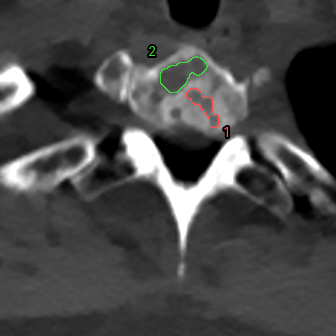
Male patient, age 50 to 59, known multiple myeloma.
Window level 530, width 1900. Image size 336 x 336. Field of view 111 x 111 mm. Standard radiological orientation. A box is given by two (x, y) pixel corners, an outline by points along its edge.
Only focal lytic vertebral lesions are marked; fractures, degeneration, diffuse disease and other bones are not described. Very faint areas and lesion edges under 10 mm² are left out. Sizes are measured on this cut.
Axial CT slice, enlarged on the vertebra, monoenergetic 40 keV image; low-dose technique without contrast.
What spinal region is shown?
Region: thoracic spine.
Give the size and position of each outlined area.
1. 15 mm focal osteolytic lesion, outline (191, 89) (197, 90) (201, 97) (211, 99) (211, 111) (217, 116) (215, 126) (210, 125) (210, 118) (201, 105) (187, 96).
2. 16 mm focal osteolytic lesion, outline (196, 57) (203, 61) (205, 68) (198, 74) (191, 71) (176, 91) (170, 91) (161, 82) (163, 70) (180, 63) (187, 63).